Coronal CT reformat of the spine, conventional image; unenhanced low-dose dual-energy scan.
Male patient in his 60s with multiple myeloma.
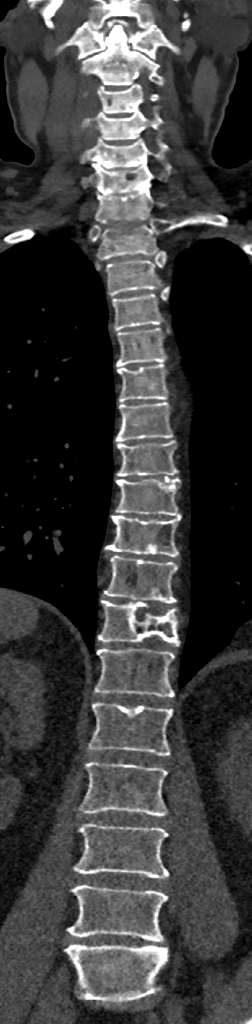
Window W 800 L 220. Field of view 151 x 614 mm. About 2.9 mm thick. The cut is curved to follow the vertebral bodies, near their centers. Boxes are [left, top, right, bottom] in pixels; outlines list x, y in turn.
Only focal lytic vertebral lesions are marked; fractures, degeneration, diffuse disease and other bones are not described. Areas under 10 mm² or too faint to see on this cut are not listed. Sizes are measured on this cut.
The image shows C1 to L5.
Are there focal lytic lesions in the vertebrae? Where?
Lytic lesion, 0.6 x 0.3 cm, at [126, 174, 134, 179]. Lytic lesion, 1.2 x 0.4 cm, at [123, 522, 129, 541]; about 40 HU inside. Lytic lesion, 1.4 x 0.9 cm, at [155, 525, 170, 545]; about 20 HU inside. Lytic lesion, 1.2 x 0.6 cm, at [127, 568, 136, 587]; about -10 HU inside. 1.1 x 0.6 cm lytic lesion, at [150, 732, 161, 748]; about 60 HU inside.
Total: five lytic lesions.